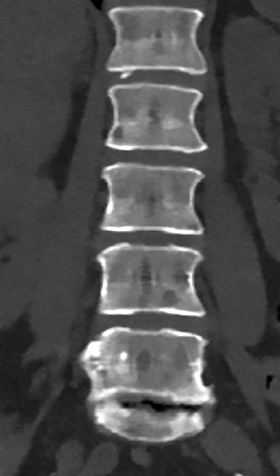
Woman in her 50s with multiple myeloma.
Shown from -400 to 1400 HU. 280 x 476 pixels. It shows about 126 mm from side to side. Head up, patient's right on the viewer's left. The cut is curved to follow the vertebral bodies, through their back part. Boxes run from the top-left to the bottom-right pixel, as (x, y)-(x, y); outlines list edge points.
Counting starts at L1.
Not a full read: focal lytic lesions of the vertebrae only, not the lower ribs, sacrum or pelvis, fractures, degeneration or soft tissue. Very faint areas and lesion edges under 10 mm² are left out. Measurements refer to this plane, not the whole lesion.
Coronal CT reformat of the spine, virtual monoenergetic reconstruction at 40 keV; low-dose technique without contrast.
Levels shown: L1 to L5.
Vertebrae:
L1: (107, 7)-(206, 74); L2: (107, 83)-(206, 152); L3: (101, 164)-(203, 233); L4: (97, 243)-(204, 316); L5: (81, 327)-(213, 403)
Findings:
| Label | Size on this cut | Position |
|---|---|---|
| focal lytic lesion | 6 by 4 mm | (114, 128)-(122, 139) |
| focal lytic lesion | 6 by 5 mm | (163, 291)-(174, 301) |
| focal lytic lesion | 7 by 5 mm | (175, 271)-(187, 281) |